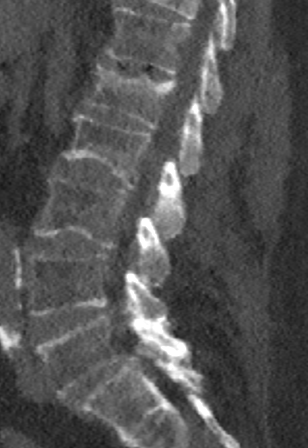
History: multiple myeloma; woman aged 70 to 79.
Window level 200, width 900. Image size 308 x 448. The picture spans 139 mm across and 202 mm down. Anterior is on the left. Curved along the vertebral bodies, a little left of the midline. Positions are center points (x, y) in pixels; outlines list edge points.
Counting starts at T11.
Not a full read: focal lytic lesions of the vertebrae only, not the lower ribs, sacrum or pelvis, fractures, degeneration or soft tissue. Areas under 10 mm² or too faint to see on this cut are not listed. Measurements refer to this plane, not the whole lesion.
Sagittal CT reformat of the spine, virtual monoenergetic reconstruction at 80 keV; low-dose, no contrast.
Vertebrae in view: T11 to L5.
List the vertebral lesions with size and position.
[{"label": "focal osteolytic lesion", "size": "0.9 x 0.7 cm", "location": "center (106, 97)"}]